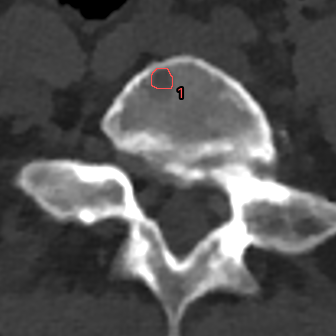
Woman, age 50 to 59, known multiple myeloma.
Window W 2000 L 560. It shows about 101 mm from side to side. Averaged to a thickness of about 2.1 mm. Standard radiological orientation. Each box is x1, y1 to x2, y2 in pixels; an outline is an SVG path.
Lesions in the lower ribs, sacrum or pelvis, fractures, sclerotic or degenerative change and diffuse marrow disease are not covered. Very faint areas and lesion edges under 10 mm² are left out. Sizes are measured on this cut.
Spine CT, axial close-up, 40 keV virtual monoenergetic image; low-dose technique without contrast.
The slice lies in the lumbar spine.
The vertebra's cross-section is at x1=100 y1=56 x2=275 y2=159.
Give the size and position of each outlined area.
1. 7 x 6 mm focal osteolytic lesion, at x1=152 y1=69 x2=171 y2=87.